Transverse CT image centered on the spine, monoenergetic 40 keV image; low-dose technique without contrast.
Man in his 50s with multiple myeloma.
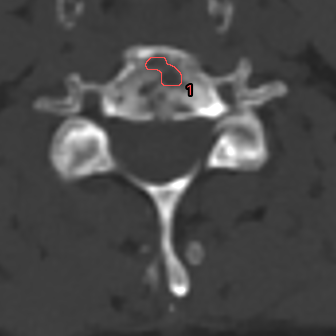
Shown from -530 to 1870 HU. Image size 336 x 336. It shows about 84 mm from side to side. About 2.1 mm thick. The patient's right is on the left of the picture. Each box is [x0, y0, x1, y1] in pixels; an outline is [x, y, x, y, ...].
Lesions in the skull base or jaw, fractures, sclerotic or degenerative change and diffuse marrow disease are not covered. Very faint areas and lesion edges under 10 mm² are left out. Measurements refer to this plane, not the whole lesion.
Region: cervical spine.
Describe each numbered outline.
1. 10 mm focal osteolytic lesion, outline [151, 58, 163, 58, 179, 73, 180, 82, 164, 84, 162, 72, 147, 67].